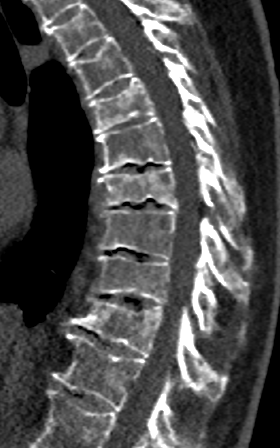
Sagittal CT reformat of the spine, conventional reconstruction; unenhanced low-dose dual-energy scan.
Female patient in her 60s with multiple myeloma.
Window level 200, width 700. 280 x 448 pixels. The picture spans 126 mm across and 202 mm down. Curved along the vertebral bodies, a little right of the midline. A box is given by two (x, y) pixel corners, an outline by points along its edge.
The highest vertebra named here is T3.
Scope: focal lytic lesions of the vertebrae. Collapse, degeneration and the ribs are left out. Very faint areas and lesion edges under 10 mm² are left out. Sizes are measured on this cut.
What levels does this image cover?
The image shows T3 to L1.
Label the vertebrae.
T3: (30, 0)-(80, 26)
T4: (47, 0)-(192, 59)
T5: (70, 20)-(192, 97)
T6: (89, 59)-(212, 132)
T7: (98, 107)-(239, 209)
T8: (98, 163)-(252, 263)
T9: (100, 209)-(248, 302)
T10: (93, 254)-(216, 332)
T11: (70, 300)-(227, 400)
T12: (53, 334)-(203, 447)
L1: (30, 391)-(144, 447)
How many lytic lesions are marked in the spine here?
Three osteolytic lesions.
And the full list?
- 13 mm osteolytic lesion, at (57, 29)-(82, 50).
- 12 mm osteolytic lesion, at (81, 65)-(99, 88).
- Partly shown osteolytic lesion, at (49, 427)-(69, 447).